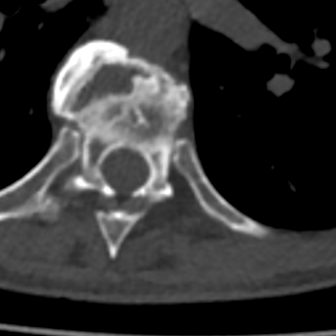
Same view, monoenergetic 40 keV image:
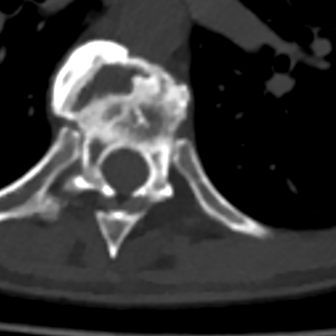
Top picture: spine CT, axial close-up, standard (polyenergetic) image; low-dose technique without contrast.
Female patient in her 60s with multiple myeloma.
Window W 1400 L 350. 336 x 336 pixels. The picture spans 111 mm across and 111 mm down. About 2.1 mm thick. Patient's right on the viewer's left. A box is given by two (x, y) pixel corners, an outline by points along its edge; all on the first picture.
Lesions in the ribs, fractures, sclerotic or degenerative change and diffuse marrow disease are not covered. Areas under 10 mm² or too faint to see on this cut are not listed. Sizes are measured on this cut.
Region: thoracic spine.
The vertebra's cross-section is at (41, 40)-(188, 217).
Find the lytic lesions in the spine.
Osteolytic lesion, 23 x 10 mm, seen as 2 separate areas, of which the first was measured, outline (103, 67) (119, 67) (126, 71) (133, 69) (135, 73) (128, 78) (127, 89) (121, 92) (110, 90) (101, 94) (96, 92) (85, 105) (76, 108) (78, 97) and (91, 144)-(101, 160); about 40 HU inside.
Total: one osteolytic lesion.